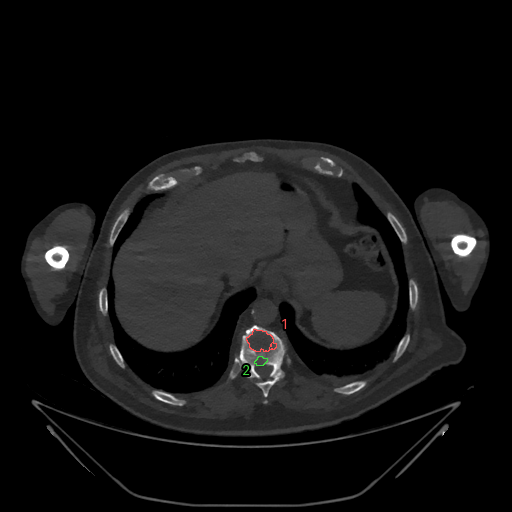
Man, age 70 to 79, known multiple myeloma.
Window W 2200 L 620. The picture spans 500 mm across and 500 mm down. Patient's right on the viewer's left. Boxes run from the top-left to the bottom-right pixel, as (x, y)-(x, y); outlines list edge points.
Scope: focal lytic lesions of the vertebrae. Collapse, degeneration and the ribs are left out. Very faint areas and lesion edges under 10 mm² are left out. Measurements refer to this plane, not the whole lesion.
Transverse CT image of the body, monoenergetic 40 keV image; unenhanced low-dose dual-energy scan.
Region: thoracic spine.
The slice cuts parts of T10 and T11.
The vertebra's cross-section is at (240, 325)-(284, 377).
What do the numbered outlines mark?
1. Focal lytic lesion, 29 by 20 mm, outline (254, 330) (265, 332) (267, 335) (269, 335) (272, 339) (271, 342) (275, 344) (275, 346) (273, 348) (270, 348) (269, 346) (267, 350) (264, 350) (261, 347) (259, 350) (252, 348) (247, 338) (253, 334).
2. Focal lytic lesion, 12 by 8 mm, at (255, 357)-(266, 364).